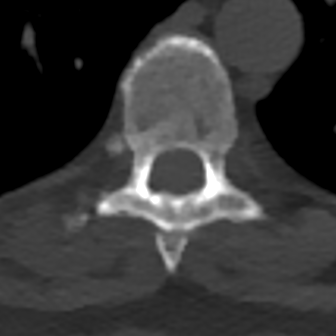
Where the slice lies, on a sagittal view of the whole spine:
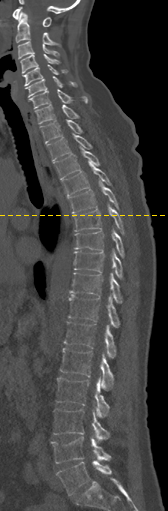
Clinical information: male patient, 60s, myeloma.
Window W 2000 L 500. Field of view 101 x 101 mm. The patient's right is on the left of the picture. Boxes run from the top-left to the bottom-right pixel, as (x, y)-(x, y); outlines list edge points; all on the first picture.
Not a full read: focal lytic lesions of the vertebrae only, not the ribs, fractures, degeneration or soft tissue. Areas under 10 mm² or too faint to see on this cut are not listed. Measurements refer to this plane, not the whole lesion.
First image: transverse CT image centered on the spine, 40 keV virtual monoenergetic image; non-contrast, dual-layer spectral CT.
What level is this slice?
Levels in the slice: T6 and T7.
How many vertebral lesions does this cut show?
One focal lytic lesion.
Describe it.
6 x 4 mm focal lytic lesion, at (195, 119)-(208, 137).